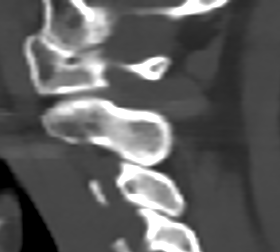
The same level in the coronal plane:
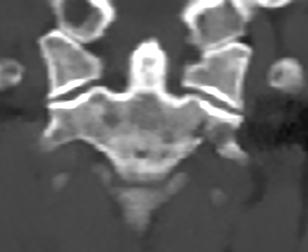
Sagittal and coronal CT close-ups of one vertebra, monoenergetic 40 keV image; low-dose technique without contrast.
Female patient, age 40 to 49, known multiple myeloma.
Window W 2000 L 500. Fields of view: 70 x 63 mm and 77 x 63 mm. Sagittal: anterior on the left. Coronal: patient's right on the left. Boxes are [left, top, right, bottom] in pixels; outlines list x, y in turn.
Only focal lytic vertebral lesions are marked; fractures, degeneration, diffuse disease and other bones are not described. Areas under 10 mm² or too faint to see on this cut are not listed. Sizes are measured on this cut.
Cervical spine.
The pictures are centered on C2. Also in view: C1, C3 and C4.
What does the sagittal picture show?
11 mm focal lytic lesion, outline [68, 120, 80, 125, 95, 123, 96, 129, 84, 131, 78, 136, 68, 136, 51, 127].
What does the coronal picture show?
9 mm focal lytic lesion, outline [99, 94, 117, 111, 116, 124, 110, 125, 103, 120, 106, 111, 103, 103, 96, 99].